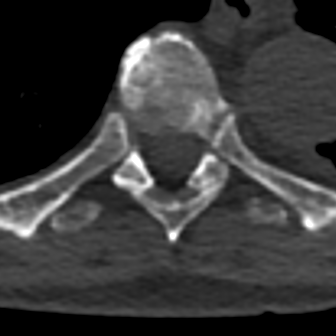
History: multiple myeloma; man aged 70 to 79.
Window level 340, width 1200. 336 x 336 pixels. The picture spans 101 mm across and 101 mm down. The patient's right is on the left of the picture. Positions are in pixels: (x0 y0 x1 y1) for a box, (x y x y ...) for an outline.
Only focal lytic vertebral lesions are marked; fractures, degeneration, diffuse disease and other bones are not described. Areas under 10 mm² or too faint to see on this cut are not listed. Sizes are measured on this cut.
Axial CT of the spine, zoomed in, conventional reconstruction; low-dose technique without contrast.
Region: thoracic spine.
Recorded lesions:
No focal lytic lesion is marked on this image.